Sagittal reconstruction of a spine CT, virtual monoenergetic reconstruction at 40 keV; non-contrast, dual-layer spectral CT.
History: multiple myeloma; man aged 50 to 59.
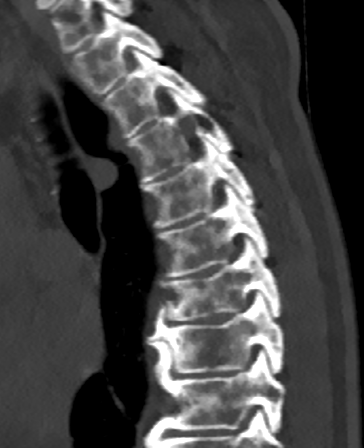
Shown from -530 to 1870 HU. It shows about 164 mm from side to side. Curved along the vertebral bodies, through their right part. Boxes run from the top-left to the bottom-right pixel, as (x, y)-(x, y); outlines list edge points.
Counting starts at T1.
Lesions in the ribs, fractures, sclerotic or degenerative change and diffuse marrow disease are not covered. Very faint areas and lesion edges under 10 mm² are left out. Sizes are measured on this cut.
The image shows T1 to T10.
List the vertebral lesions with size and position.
10 mm osteolytic lesion, at (60, 10)-(80, 23). Osteolytic lesion, 5 mm, at (79, 26)-(89, 35). Osteolytic lesion, 19 mm, outline (106, 42) (113, 43) (110, 50) (110, 56) (97, 57) (95, 59) (95, 64) (99, 69) (98, 73) (106, 76) (105, 81) (99, 82) (93, 77) (96, 71) (90, 69) (83, 58) (93, 49) (101, 50). Osteolytic lesion, 14 mm, at (119, 98)-(144, 127). 7 mm osteolytic lesion, at (157, 158)-(171, 167). Osteolytic lesion, 9 mm, at (196, 116)-(211, 129). Osteolytic lesion, 12 mm, in 2 parts (size of the first), (162, 181)-(188, 191) and (170, 200)-(190, 215). Osteolytic lesion, 20 mm, outline (194, 234) (200, 234) (203, 237) (206, 237) (214, 253) (224, 246) (226, 248) (226, 256) (215, 257) (211, 260) (205, 260) (192, 268) (188, 267) (183, 256) (187, 253) (198, 254) (200, 252) (196, 246) (189, 242) (189, 239). 9 mm osteolytic lesion, at (206, 220)-(225, 232). Osteolytic lesion, 6 mm, at (192, 281)-(205, 288). Osteolytic lesion, 7 mm, in 2 parts (size of the first), (198, 303)-(211, 312) and (229, 292)-(242, 308). 13 mm osteolytic lesion, at (223, 274)-(250, 284). 21 mm osteolytic lesion, at (188, 329)-(228, 367). 12 mm osteolytic lesion, in 3 parts (size of the first), (215, 407)-(240, 424), (194, 387)-(209, 394) and (198, 412)-(207, 422). Osteolytic lesion, partly shown, at (193, 441)-(211, 447).
Summary: 15 osteolytic lesions.